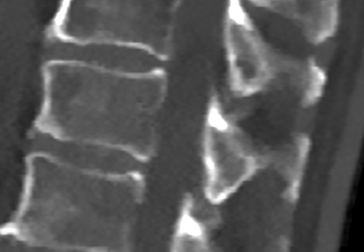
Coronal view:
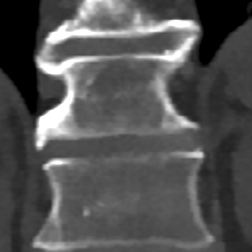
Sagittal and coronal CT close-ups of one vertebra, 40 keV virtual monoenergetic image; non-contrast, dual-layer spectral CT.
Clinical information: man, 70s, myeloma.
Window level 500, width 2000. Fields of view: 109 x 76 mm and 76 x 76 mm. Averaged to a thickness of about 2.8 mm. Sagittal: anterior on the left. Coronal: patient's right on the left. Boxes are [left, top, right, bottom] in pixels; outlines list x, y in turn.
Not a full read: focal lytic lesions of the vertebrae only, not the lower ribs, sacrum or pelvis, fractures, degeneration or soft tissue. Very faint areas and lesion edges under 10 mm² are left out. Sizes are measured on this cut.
Region: thoracic and lumbar spine.
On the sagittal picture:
Osteolytic lesion, 10 x 8 mm, at [54, 70, 81, 103].
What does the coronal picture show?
- Osteolytic lesion, 18 x 9 mm, at [91, 62, 148, 95].
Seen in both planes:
The lesion at [54, 70, 81, 103] (sagittal) is the one at [91, 62, 148, 95] (coronal): 8 mm front to back, 17 mm side to side, 10 mm tall.